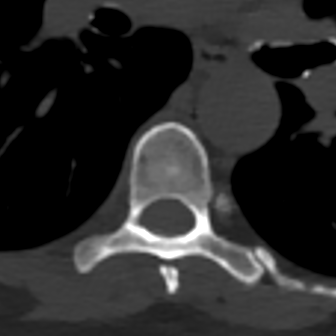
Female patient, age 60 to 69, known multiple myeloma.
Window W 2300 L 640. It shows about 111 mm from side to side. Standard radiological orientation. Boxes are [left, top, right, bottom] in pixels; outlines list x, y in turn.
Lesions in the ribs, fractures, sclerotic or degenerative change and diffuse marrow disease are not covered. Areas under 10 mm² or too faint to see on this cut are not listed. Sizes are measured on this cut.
Axial CT slice, enlarged on the vertebra, virtual monoenergetic reconstruction at 40 keV; non-contrast, dual-layer spectral CT.
Region: thoracic spine.
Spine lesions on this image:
No lytic lesion is recorded on this cut.